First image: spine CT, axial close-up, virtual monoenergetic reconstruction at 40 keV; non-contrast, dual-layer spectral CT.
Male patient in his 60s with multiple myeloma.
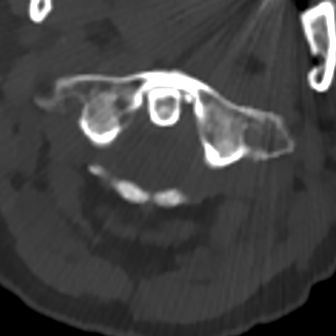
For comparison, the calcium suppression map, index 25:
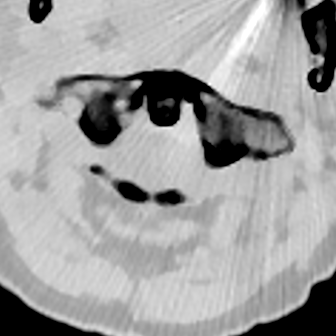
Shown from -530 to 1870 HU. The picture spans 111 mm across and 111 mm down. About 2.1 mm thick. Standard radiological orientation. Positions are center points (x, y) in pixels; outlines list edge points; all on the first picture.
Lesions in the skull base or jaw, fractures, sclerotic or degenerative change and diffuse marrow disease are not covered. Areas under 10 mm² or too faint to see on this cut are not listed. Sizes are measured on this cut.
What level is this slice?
The slice cuts parts of C1 and C2.
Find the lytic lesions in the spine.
No lytic lesion was outlined on this cut.